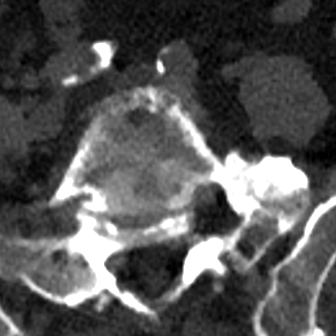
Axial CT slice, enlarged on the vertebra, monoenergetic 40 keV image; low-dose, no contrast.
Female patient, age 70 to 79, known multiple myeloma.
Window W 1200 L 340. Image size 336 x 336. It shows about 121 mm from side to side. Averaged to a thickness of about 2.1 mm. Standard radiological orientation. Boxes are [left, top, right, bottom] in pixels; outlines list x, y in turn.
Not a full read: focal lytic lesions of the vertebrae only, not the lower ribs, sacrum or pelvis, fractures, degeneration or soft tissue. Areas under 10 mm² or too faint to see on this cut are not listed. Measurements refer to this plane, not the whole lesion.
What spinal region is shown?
The slice lies in the lumbar spine.
The slice passes through L5.
The vertebra's cross-section is at [54, 90, 293, 305].
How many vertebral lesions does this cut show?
One lytic lesion.
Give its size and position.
8 x 6 mm lytic lesion, at [129, 106, 148, 125].